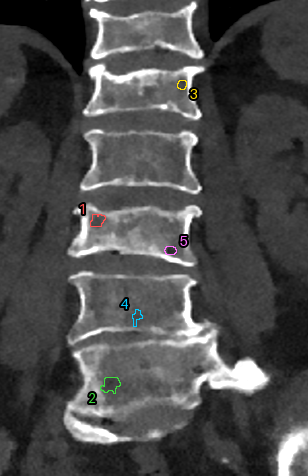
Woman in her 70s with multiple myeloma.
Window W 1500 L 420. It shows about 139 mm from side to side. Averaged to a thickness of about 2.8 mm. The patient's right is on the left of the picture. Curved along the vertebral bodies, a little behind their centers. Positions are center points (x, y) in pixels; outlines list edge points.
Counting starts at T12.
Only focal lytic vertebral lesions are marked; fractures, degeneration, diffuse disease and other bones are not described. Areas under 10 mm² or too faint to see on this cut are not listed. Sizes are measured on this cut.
Coronal reconstruction of a spine CT, 40 keV virtual monoenergetic image; non-contrast, dual-layer spectral CT.
The image shows T12 to L5.
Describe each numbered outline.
1. 7 x 5 mm focal lytic lesion, at center (97, 220).
2. 9 x 7 mm focal lytic lesion, at center (110, 385).
3. 4 x 3 mm focal lytic lesion, at center (181, 84).
4. 7 x 4 mm focal lytic lesion, at center (137, 317).
5. 5 x 3 mm focal lytic lesion, at center (170, 250).